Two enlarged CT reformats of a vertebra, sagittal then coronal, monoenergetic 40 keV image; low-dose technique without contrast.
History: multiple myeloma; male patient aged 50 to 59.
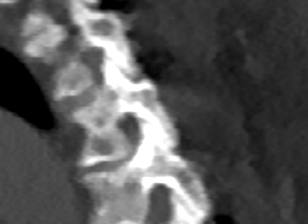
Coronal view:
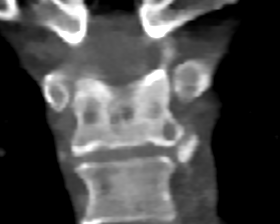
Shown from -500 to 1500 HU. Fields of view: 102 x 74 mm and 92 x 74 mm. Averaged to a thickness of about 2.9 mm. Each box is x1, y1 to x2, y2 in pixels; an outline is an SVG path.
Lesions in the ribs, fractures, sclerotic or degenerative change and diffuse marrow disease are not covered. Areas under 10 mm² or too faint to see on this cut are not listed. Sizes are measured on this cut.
The pictures show the thoracic spine.
The pictures are centered on T3. Neighbors in view: T1, T2, T4 and T5.
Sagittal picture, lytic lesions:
7 x 5 mm lytic lesion, at x1=94 y1=139 x2=111 y2=154. 4 x 3 mm lytic lesion, at x1=124 y1=181 x2=136 y2=191.
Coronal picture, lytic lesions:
Lytic lesion, 4 x 3 mm, at x1=84 y1=112 x2=94 y2=123. Lytic lesion, 6 x 4 mm, at x1=163 y1=123 x2=174 y2=139. Lytic lesion, 6 x 3 mm, at x1=100 y1=177 x2=109 y2=194.
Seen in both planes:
Sagittal x1=94 y1=139 x2=111 y2=154 matches coronal x1=163 y1=123 x2=174 y2=139; AP 6 mm, transverse 4 mm, craniocaudal 5 mm.